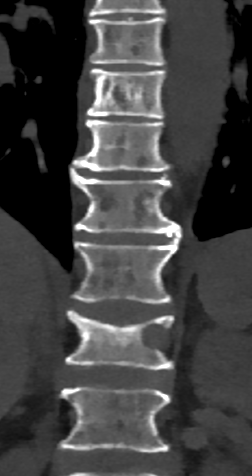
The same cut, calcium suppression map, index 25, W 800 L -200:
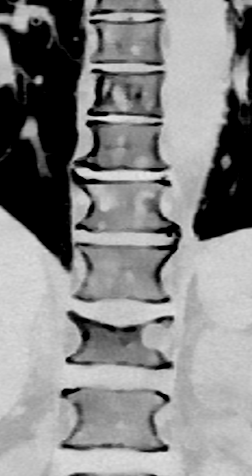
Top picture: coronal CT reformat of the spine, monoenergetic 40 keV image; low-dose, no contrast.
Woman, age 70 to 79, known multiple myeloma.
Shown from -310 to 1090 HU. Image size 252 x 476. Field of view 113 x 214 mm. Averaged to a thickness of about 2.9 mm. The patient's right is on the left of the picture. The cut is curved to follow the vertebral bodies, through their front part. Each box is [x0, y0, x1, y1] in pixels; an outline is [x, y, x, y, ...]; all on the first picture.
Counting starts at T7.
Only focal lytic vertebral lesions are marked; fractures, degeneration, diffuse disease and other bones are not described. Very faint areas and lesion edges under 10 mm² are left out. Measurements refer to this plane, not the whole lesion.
Vertebrae in view: T7 to L3.
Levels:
T7: [90, 0, 163, 14]; T8: [90, 18, 162, 64]; T9: [87, 69, 164, 117]; T10: [74, 121, 168, 171]; T11: [72, 173, 180, 237]; T12: [72, 239, 178, 303]; L1: [66, 311, 173, 369]; L2: [60, 387, 169, 451]; L3: [69, 473, 157, 475]
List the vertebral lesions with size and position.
8 x 6 mm focal lytic lesion, at [105, 26, 119, 42]. 6 x 3 mm focal lytic lesion, at [131, 42, 140, 53]. 7 x 4 mm focal lytic lesion, at [113, 88, 123, 102]. Focal lytic lesion, 5 x 4 mm, at [137, 158, 147, 166]. Focal lytic lesion, 12 x 8 mm, at [94, 187, 115, 210]. 16 x 6 mm focal lytic lesion, at [133, 194, 146, 227]. 6 x 4 mm focal lytic lesion, in 4 parts (size of the first), [103, 278, 112, 289], [124, 271, 134, 283], [90, 275, 99, 284] and [102, 262, 114, 267]. Focal lytic lesion, 12 x 9 mm, at [142, 324, 162, 348].
In all, eight focal lytic lesions on this image. Largest: 16 x 6 mm.